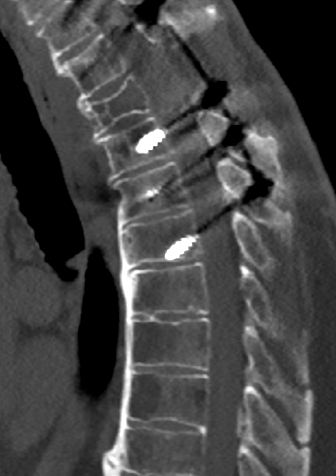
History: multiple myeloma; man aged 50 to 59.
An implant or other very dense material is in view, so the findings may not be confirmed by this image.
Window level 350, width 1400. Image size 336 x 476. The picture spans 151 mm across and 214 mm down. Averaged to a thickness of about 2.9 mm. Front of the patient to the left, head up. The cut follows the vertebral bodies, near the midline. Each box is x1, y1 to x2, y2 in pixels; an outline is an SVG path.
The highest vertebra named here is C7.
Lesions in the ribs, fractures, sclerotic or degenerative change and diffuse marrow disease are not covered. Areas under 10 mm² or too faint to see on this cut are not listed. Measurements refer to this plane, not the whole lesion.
Spine CT, sagittal reformat, conventional image; low-dose, no contrast.
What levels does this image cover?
Levels shown: C7 to T11.
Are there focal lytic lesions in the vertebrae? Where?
- Lytic lesion, 1.8 x 1.2 cm, seen as 2 separate areas, of which the first was measured, outline M130 84L134 85L139 92L143 94V104L145 107L130 109L116 116H111L109 102Z and x1=94 y1=106 x2=104 y2=112.
- Lytic lesion, 1.7 x 1.2 cm, outline M154 277L160 282L159 290L162 296V302L155 307L136 308L135 303L140 299L139 291L142 285L146 284Z.
- Lytic lesion, 2.0 x 1.8 cm, outline M144 322H153L160 326L166 334L172 335L173 345L168 353L158 357H151L147 361H136L133 356L135 325Z.
- Lytic lesion, 1.2 x 0.4 cm, at x1=198 y1=324 x2=206 y2=349.
- Lytic lesion, 2.1 x 1.3 cm, outline M142 374H151L160 387V396L156 404V410L149 412L145 418L131 415L133 382Z.
- Lytic lesion, 0.8 x 0.6 cm, at x1=194 y1=389 x2=206 y2=406.
- Lytic lesion, 0.8 x 0.5 cm, at x1=190 y1=441 x2=201 y2=456.